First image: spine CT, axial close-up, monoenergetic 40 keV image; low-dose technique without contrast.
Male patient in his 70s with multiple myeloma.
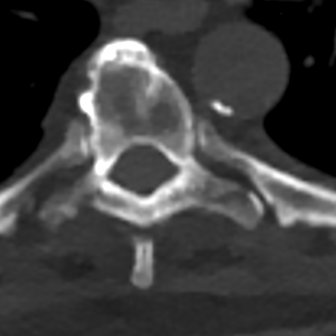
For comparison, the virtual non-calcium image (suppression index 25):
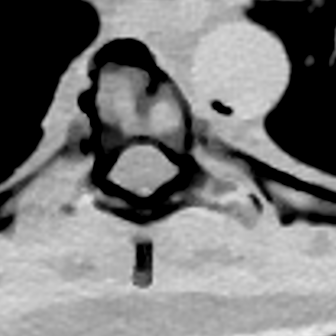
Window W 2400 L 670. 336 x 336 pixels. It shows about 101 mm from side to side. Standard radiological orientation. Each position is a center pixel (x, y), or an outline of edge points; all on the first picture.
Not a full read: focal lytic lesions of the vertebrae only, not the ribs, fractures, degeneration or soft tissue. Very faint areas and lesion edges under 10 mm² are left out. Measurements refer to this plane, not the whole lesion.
Region: thoracic spine.
Recorded lesions:
Focal lytic lesion, 10 x 9 mm, seen as 2 separate areas, of which the first was measured, center (162, 118) and center (126, 112).